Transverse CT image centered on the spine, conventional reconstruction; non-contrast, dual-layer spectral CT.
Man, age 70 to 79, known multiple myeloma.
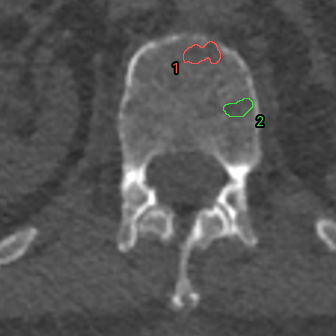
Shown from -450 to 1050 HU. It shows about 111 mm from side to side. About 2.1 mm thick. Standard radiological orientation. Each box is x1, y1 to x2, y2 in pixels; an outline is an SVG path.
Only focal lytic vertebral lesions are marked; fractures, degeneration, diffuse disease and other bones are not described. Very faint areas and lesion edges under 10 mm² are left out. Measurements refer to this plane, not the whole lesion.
Region: thoracic and lumbar spine.
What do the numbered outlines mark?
1. 12 x 7 mm lytic lesion, at x1=184 y1=42 x2=219 y2=62; mean about 40 HU.
2. 9 x 5 mm lytic lesion, at x1=224 y1=99 x2=251 y2=115.